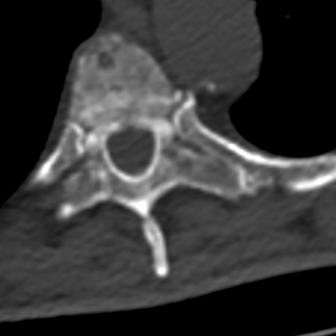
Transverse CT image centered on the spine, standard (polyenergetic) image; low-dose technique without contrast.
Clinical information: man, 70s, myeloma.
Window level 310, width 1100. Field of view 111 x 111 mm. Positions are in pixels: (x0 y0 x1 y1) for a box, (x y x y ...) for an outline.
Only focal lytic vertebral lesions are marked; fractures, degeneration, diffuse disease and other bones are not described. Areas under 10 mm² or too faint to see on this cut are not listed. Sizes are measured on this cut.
The slice lies in the thoracic spine.
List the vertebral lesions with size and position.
[{"label": "focal osteolytic lesion", "size": "7 x 5 mm", "location": "(98 52 114 69)"}]